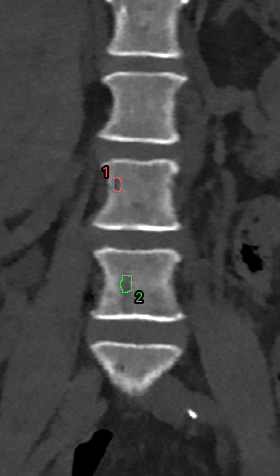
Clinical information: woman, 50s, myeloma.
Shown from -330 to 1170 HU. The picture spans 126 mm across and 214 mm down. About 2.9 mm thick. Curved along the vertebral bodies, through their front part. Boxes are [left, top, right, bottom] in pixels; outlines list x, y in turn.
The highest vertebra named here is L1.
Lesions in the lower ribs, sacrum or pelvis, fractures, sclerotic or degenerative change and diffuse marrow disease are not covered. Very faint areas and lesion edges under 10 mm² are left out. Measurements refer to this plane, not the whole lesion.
Spine CT, coronal reformat, virtual monoenergetic reconstruction at 40 keV; non-contrast, dual-layer spectral CT.
Levels shown: L1 to L5.
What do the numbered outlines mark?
1. Focal osteolytic lesion, 6 x 3 mm, at [114, 178, 120, 190].
2. Focal osteolytic lesion, 8 x 4 mm, at [121, 276, 130, 291].